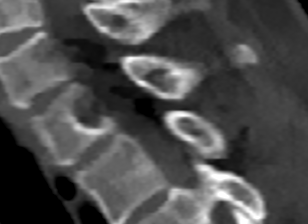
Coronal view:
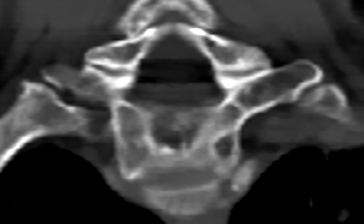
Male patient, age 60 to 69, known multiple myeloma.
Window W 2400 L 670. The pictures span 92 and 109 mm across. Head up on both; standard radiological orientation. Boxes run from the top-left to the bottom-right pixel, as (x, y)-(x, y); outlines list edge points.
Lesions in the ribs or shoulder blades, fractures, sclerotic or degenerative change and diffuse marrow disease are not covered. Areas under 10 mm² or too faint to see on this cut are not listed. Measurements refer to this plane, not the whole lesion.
Two enlarged CT reformats of a vertebra, sagittal then coronal, monoenergetic 40 keV image; non-contrast, dual-layer spectral CT.
Cervical and thoracic spine.
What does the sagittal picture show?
- Focal lytic lesion, 1.0 x 0.6 cm, at (74, 100)-(99, 126).
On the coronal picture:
- Focal lytic lesion, 1.0 x 0.6 cm, at (153, 125)-(184, 148).
- Focal lytic lesion, 0.6 x 0.5 cm, at (215, 137)-(230, 156).
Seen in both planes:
Sagittal (74, 100)-(99, 126) matches coronal (153, 125)-(184, 148).